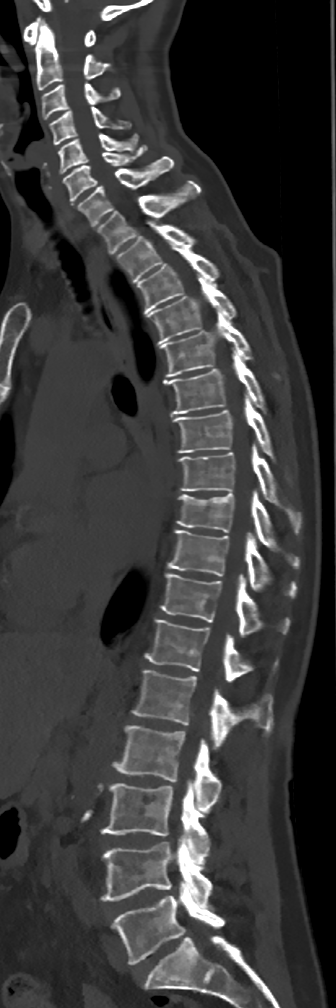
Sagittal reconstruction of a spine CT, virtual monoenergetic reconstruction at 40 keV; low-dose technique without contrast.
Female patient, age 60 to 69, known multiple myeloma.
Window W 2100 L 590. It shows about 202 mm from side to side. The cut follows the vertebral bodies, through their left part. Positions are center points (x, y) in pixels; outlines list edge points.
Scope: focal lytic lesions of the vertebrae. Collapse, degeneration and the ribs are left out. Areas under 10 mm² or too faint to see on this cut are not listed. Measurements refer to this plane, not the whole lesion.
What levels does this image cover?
Vertebrae in view: C1 to L5.
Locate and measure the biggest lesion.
Lytic lesion, 1.8 x 0.6 cm, at center (129, 868).
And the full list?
Lytic lesion, 0.5 x 0.2 cm, at center (42, 60).
Lytic lesion, 0.5 x 0.3 cm, at center (67, 156).
Lytic lesion, 0.7 x 0.4 cm, at center (100, 196).
Lytic lesion, 0.5 x 0.4 cm, at center (110, 225).
Lytic lesion, 0.7 x 0.3 cm, at center (152, 298).
Lytic lesion, 0.8 x 0.5 cm, at center (167, 330).
Lytic lesion, 0.6 x 0.5 cm, at center (173, 348).
Lytic lesion, 0.6 x 0.5 cm, at center (192, 466).
Lytic lesion, 0.9 x 0.6 cm, at center (209, 606).
Lytic lesion, 0.4 x 0.3 cm, at center (126, 804).
Lytic lesion, 0.9 x 0.6 cm, seen as 3 separate areas, of which the first was measured, center (148, 799), center (148, 823) and center (141, 811).
Lytic lesion, 1.8 x 0.6 cm, at center (129, 868).